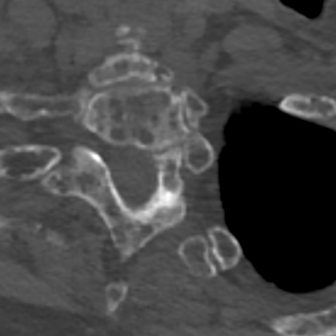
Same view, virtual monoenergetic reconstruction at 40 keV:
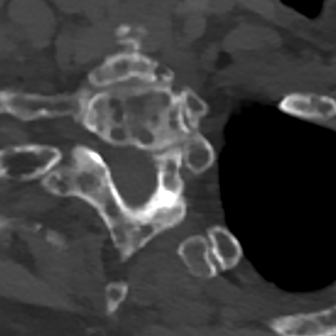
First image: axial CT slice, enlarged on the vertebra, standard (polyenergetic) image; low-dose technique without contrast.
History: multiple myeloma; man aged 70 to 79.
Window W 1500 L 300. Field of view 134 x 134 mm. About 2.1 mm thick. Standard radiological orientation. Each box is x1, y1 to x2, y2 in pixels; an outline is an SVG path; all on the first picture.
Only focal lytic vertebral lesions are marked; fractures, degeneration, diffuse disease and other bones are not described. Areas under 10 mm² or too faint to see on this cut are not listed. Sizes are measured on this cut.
Cervical and thoracic spine.
Recorded lesions:
Focal lytic lesion, 0.5 x 0.3 cm, at x1=116 y1=62 x2=127 y2=70. Focal lytic lesion, 0.6 x 0.4 cm, at x1=155 y1=65 x2=166 y2=78. Focal lytic lesion, 0.9 x 0.7 cm, in 3 parts (size of the first), x1=126 y1=96 x2=146 y2=114, x1=111 y1=98 x2=124 y2=122 and x1=111 y1=128 x2=124 y2=139. Focal lytic lesion, 0.6 x 0.4 cm, at x1=137 y1=130 x2=151 y2=141. Focal lytic lesion, 0.7 x 0.3 cm, at x1=169 y1=111 x2=177 y2=128. 0.4 x 0.3 cm focal lytic lesion, at x1=167 y1=162 x2=173 y2=171.
In all, six focal lytic lesions on this image. Largest: 0.9 x 0.7 cm.